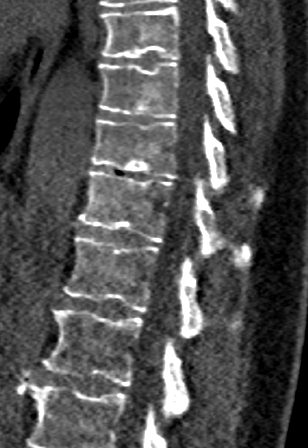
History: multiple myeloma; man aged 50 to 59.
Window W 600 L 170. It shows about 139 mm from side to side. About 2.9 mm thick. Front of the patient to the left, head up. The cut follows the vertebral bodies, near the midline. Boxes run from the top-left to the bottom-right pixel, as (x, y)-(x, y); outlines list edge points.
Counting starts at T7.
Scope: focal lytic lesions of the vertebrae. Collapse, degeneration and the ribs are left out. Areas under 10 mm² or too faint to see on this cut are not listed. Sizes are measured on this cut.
Spine CT, sagittal reformat, standard (polyenergetic) image; unenhanced low-dose dual-energy scan.
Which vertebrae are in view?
Levels shown: T7 to L2.
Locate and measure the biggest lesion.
1.4 x 0.6 cm osteolytic lesion, at (114, 30)-(138, 50).
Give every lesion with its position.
- 1.4 x 0.6 cm osteolytic lesion, at (114, 30)-(138, 50).
- 0.9 x 0.6 cm osteolytic lesion, at (152, 198)-(164, 217).